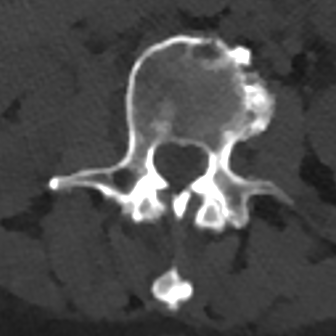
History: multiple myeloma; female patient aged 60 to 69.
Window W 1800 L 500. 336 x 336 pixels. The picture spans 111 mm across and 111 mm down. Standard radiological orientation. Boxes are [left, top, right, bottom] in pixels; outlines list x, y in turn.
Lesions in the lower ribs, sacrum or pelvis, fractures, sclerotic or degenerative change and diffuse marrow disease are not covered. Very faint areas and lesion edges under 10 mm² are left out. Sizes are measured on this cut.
Spine CT, axial close-up, monoenergetic 40 keV image; low-dose, no contrast.
The slice lies in the lumbar spine.
Levels in the slice: L2 and L3.
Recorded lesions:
Lytic lesion, 8 x 4 mm, at [193, 46, 218, 58].